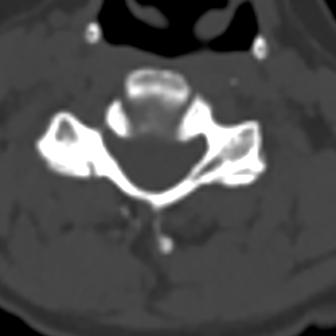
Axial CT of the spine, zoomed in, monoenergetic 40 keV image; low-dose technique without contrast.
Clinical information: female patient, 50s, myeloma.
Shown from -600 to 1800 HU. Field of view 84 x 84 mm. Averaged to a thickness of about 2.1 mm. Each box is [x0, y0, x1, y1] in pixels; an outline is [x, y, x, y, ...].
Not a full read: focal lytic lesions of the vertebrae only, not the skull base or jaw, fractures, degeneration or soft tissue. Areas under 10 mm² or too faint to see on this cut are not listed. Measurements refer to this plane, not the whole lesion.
Cervical spine.
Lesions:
No focal lytic lesion is marked on this image.